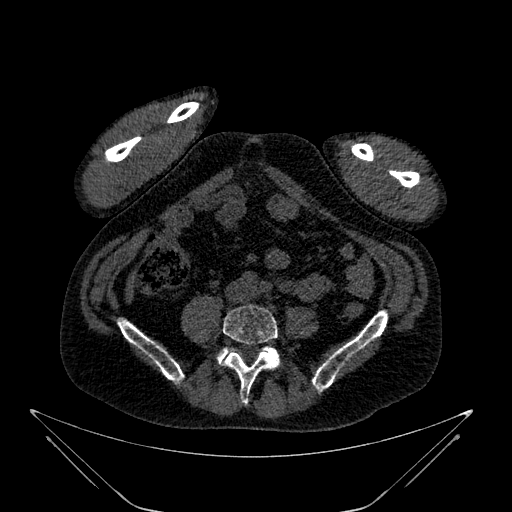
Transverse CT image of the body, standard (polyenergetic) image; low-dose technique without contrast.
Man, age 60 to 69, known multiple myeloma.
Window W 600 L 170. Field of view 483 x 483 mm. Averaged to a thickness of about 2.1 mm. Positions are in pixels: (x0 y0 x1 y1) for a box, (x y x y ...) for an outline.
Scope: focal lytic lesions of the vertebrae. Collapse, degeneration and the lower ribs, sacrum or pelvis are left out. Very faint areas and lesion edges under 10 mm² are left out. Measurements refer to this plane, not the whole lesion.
Region: lumbar spine.
Spine lesions on this image:
| Finding | Size | Location |
|---|---|---|
| focal osteolytic lesion | 18 x 11 mm | (240 325 255 339) |